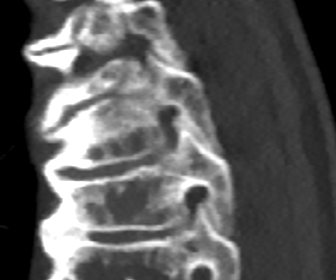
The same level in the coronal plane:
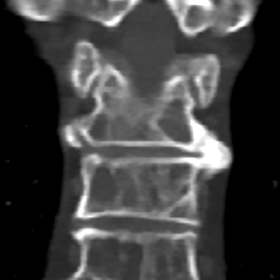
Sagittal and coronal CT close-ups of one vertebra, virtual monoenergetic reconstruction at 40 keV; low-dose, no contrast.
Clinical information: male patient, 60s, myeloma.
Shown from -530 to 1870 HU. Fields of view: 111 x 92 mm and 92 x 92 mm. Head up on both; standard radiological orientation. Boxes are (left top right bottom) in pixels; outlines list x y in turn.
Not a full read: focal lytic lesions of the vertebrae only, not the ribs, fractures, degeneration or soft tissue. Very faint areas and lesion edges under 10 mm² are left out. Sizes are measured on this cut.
The pictures show the thoracic spine.
The pictures are centered on T6. Neighbors in view: T4, T5, T7 and T8.
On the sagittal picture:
- Focal osteolytic lesion, 8 x 4 mm, at (131 131 144 152).
- Focal osteolytic lesion, 19 x 12 mm, at (107 180 159 223).
- Focal osteolytic lesion, partly visible, at (75 251 168 279).
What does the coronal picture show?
Focal osteolytic lesion, 8 x 5 mm, at (90 116 106 139).
Focal osteolytic lesion, 5 x 4 mm, at (170 100 181 114).
Focal osteolytic lesion, 13 x 9 mm, seen as 2 separate areas, of which the first was measured, (90 164 121 203) and (170 165 188 179).
Focal osteolytic lesion, partly visible, seen as 2 separate areas, (87 238 142 279) and (155 240 186 279).
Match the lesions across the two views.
Sagittal (131 131 144 152) matches coronal (90 116 106 139); AP 4 mm, transverse 5 mm, craniocaudal 8 mm.